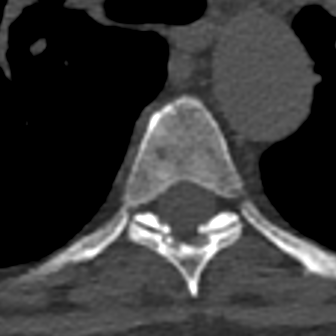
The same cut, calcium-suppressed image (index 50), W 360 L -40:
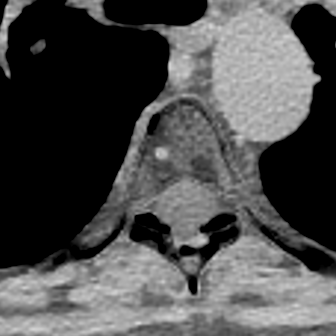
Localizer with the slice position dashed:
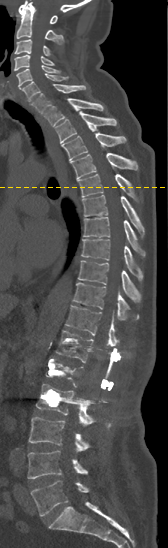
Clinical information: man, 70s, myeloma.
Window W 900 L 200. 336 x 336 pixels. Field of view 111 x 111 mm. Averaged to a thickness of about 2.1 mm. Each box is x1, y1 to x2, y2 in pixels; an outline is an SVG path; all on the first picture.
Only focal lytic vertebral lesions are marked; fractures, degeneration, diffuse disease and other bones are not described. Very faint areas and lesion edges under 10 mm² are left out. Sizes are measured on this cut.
First image: spine CT, axial close-up, 80 keV virtual monoenergetic image; unenhanced low-dose dual-energy scan.
Levels in the slice: T5 and T6.
Recorded lesions:
Focal osteolytic lesion, 4 mm, at x1=156 y1=147 x2=167 y2=158.
In all, one focal osteolytic lesion on this image.